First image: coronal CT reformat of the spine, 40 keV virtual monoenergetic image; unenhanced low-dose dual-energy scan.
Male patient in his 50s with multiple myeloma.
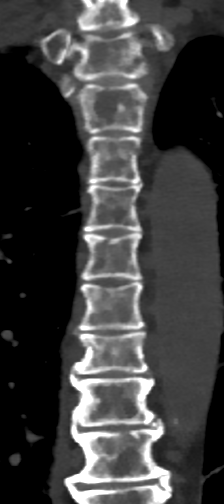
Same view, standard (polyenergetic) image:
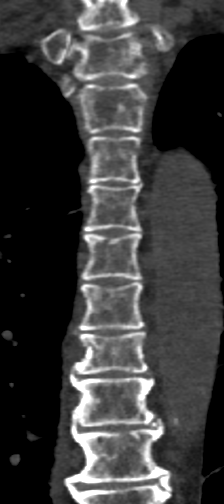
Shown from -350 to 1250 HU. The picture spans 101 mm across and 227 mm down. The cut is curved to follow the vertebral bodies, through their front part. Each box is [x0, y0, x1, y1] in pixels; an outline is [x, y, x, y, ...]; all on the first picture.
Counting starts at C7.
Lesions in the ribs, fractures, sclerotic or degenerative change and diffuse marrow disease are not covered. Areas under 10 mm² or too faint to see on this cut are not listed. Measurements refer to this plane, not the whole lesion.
Vertebrae in view: C7 to T10.
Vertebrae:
C7: [78, 0, 137, 30]
T1: [73, 33, 145, 79]
T2: [80, 84, 145, 132]
T3: [87, 136, 139, 182]
T4: [85, 185, 140, 230]
T5: [81, 234, 141, 279]
T6: [81, 283, 143, 329]
T7: [75, 332, 145, 373]
T8: [70, 377, 160, 425]
T9: [66, 426, 169, 484]
T10: [70, 483, 171, 503]
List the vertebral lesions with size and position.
- 1.1 x 0.8 cm focal osteolytic lesion, at [98, 3, 120, 22].
- 1.9 x 1.2 cm focal osteolytic lesion, in 2 parts (size of the first), [90, 40, 125, 71] and [118, 66, 135, 69].
- 2.2 x 1.6 cm focal osteolytic lesion, at [94, 89, 137, 124].
- 1.5 x 0.9 cm focal osteolytic lesion, in 2 parts (size of the first), outline [112, 154, 118, 155, 128, 161, 128, 163, 126, 166, 120, 168, 119, 174, 99, 176, 104, 165, 112, 158] and [108, 144, 116, 152].
- 1.4 x 0.8 cm focal osteolytic lesion, in 2 parts (size of the first), [98, 204, 126, 222] and [114, 190, 133, 194].
- 2.1 x 1.5 cm focal osteolytic lesion, at [93, 239, 130, 271].
- 1.0 x 0.6 cm focal osteolytic lesion, in 2 parts (size of the first), [115, 303, 129, 322] and [101, 310, 112, 323].
- 0.8 x 0.5 cm focal osteolytic lesion, at [126, 349, 137, 365].
- 2.2 x 1.5 cm focal osteolytic lesion, at [94, 384, 137, 417].
- 1.6 x 1.0 cm focal osteolytic lesion, at [106, 447, 139, 476].
- Partly shown focal osteolytic lesion, at [93, 491, 148, 503].